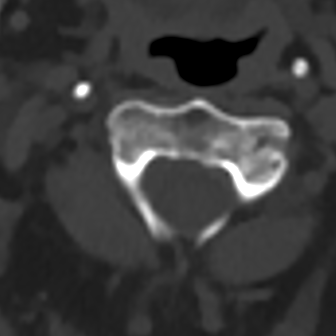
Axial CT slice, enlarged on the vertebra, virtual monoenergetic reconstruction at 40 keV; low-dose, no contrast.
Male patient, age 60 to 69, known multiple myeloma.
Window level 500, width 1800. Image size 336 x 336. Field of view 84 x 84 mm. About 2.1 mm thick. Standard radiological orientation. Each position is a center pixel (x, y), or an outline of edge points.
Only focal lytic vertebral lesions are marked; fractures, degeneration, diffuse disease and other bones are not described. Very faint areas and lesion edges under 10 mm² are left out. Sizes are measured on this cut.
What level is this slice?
This is C2.
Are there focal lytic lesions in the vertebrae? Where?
No lytic lesion is recorded on this cut.